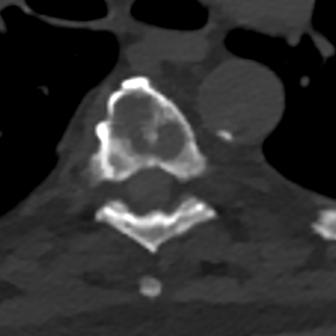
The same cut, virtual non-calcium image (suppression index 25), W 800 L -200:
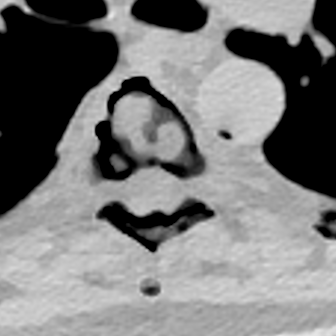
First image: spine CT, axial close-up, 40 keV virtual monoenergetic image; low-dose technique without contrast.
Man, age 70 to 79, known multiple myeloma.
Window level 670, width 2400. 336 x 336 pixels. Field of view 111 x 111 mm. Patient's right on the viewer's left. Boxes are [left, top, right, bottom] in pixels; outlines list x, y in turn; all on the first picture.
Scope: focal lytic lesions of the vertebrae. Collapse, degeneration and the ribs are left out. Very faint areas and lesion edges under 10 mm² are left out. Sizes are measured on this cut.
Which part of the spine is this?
Region: thoracic spine.
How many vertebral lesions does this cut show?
One focal lytic lesion.
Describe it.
- Focal lytic lesion, 27 x 16 mm, outline [129, 95, 147, 98, 151, 103, 150, 117, 140, 122, 142, 137, 150, 145, 157, 141, 158, 128, 161, 125, 172, 123, 180, 128, 183, 146, 176, 156, 165, 159, 155, 153, 138, 153, 128, 137, 128, 132, 115, 127, 119, 122, 116, 103, 120, 98].